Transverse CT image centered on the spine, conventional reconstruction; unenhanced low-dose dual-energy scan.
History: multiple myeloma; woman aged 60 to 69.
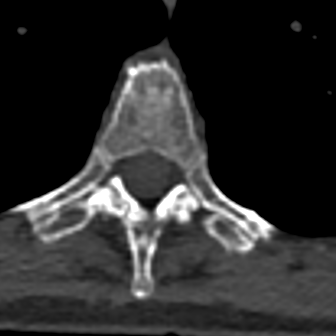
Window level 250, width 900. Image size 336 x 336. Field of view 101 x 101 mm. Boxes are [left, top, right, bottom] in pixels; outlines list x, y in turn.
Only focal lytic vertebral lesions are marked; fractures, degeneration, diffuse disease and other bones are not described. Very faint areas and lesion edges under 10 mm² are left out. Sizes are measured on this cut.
The slice lies in the thoracic spine.
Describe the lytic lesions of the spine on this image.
7 x 5 mm focal lytic lesion, at [170, 107, 185, 129].
Total: one focal lytic lesion.